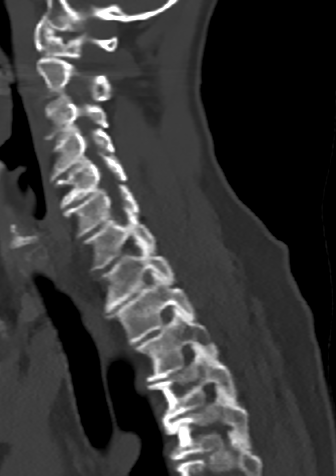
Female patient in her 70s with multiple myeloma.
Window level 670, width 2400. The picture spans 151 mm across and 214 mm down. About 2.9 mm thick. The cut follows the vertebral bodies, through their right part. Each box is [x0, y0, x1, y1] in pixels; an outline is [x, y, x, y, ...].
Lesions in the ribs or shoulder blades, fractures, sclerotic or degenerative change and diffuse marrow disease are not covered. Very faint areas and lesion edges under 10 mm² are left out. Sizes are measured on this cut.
Sagittal reconstruction of a spine CT, virtual monoenergetic reconstruction at 40 keV; non-contrast, dual-layer spectral CT.
The image shows C1 to T6.
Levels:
C1: [34, 19, 118, 56]; C2: [37, 58, 109, 100]; C3: [45, 96, 107, 132]; C4: [52, 129, 114, 178]; C5: [57, 155, 127, 207]; C6: [64, 184, 138, 235]; C7: [88, 211, 155, 269]; T1: [104, 241, 172, 311]; T2: [115, 274, 194, 342]; T3: [137, 310, 217, 381]; T4: [150, 350, 235, 422]; T5: [165, 391, 249, 459]; T6: [178, 433, 261, 475]
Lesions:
Osteolytic lesion, 10 x 5 mm, seen as 2 separate areas, of which the first was measured, [175, 326, 193, 342] and [197, 330, 207, 344].
Total: one osteolytic lesion.